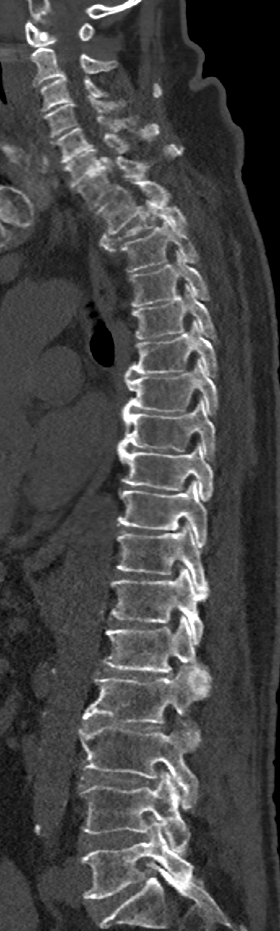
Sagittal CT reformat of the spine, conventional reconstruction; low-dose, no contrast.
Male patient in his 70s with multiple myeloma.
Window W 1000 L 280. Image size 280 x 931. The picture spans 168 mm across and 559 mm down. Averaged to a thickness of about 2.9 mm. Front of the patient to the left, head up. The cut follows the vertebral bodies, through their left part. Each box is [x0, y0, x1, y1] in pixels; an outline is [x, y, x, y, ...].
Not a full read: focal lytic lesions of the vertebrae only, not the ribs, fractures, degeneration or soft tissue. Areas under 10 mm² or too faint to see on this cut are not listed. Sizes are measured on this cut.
Vertebrae in view: C1 to L5.
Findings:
| Label | Size on this cut | Position |
|---|---|---|
| lytic lesion | 12 x 10 mm | seen as 2 separate areas, of which the first was measured, [141, 419, 157, 438] and [167, 424, 172, 439] |
| lytic lesion | 6 x 4 mm | [162, 475, 169, 484] |
| lytic lesion | 5 x 5 mm | [183, 545, 190, 552] |
| lytic lesion | 7 x 5 mm | [175, 832, 182, 843] |